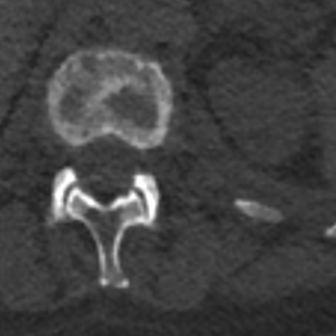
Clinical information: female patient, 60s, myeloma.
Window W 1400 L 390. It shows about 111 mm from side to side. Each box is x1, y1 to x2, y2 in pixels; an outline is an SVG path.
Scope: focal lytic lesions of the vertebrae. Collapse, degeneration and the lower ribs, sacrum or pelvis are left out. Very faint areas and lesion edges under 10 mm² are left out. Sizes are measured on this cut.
Spine CT, axial close-up, conventional image; low-dose technique without contrast.
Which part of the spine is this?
The slice lies in the thoracic and lumbar spine.
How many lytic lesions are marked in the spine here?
Two focal lytic lesions.
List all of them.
- 12 by 8 mm focal lytic lesion, outline M89 211H94L106 219L112 214L116 215L113 238L107 244L102 241L99 227L88 215Z.
- 6 by 5 mm focal lytic lesion, at x1=81 y1=55 x2=95 y2=71.